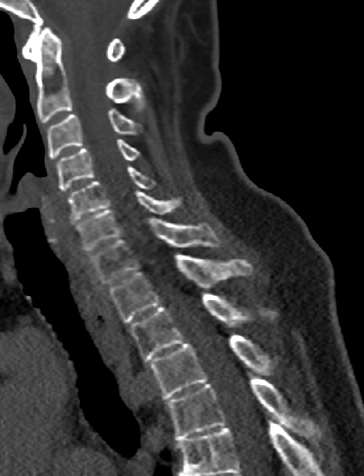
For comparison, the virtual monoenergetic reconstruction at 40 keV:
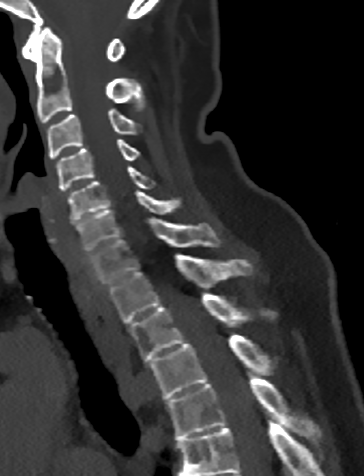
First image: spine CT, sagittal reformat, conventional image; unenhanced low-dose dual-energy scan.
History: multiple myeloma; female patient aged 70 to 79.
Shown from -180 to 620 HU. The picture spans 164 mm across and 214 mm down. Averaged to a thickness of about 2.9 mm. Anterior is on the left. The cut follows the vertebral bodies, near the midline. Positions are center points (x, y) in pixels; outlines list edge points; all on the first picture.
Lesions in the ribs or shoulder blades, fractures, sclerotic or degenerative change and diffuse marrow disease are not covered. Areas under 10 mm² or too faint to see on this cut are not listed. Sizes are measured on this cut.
Vertebrae in view: C1 to T5.
Lesions:
14 x 9 mm focal lytic lesion, at center (52, 81); attenuation near 20 HU. Focal lytic lesion, 11 x 5 mm, at center (143, 338). 8 x 6 mm focal lytic lesion, at center (209, 413). 10 x 8 mm focal lytic lesion, at center (199, 453); attenuation near 80 HU.
In all, four focal lytic lesions on this image. The largest measures 14 x 9 mm.